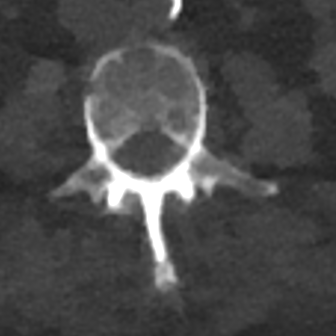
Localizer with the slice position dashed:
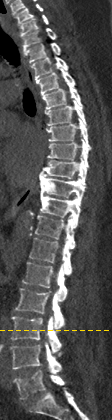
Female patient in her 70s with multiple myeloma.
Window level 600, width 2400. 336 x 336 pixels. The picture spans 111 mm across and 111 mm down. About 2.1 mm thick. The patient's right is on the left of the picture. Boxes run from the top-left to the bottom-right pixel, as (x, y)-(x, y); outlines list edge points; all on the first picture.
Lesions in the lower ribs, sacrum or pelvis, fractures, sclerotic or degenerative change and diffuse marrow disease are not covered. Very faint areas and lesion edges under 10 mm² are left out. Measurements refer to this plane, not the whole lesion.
Top picture: axial CT slice, enlarged on the vertebra, monoenergetic 40 keV image; unenhanced low-dose dual-energy scan.
This is L3.
Findings:
[{"label": "focal osteolytic lesion", "size": "11 by 8 mm", "location": "(123, 48)-(154, 71)"},
{"label": "focal osteolytic lesion", "size": "7 by 6 mm", "location": "(167, 108)-(184, 126)"}]